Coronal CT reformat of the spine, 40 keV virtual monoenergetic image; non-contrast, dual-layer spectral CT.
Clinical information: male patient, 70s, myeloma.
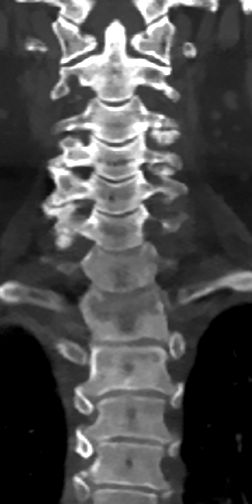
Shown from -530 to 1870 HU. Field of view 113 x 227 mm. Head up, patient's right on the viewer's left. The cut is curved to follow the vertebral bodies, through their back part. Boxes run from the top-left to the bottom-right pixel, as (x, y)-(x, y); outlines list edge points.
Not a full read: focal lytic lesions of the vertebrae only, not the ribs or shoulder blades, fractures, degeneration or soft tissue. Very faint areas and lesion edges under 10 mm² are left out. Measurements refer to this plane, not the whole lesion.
The image shows C1 to T5.
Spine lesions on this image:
No lytic lesion is recorded on this cut.